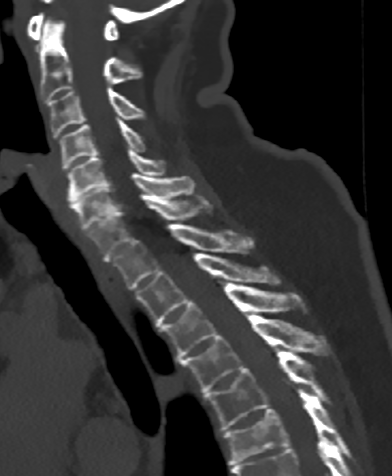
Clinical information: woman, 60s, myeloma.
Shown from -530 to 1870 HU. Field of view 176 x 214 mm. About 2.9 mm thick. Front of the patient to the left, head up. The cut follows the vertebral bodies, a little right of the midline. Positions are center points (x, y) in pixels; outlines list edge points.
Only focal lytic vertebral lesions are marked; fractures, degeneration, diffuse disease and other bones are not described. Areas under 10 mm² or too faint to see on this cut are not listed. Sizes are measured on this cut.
Sagittal CT reformat of the spine, 40 keV virtual monoenergetic image; low-dose technique without contrast.
Vertebrae in view: C1 to T7.
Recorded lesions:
- 0.9 x 0.6 cm osteolytic lesion, at center (56, 82).
- 1.2 x 0.5 cm osteolytic lesion, at center (58, 113).
- 0.6 x 0.4 cm osteolytic lesion, at center (87, 211).
- 1.2 x 0.5 cm osteolytic lesion, at center (154, 303).
- 1.3 x 0.8 cm osteolytic lesion, at center (204, 371).
- 1.2 x 0.6 cm osteolytic lesion, at center (225, 408).